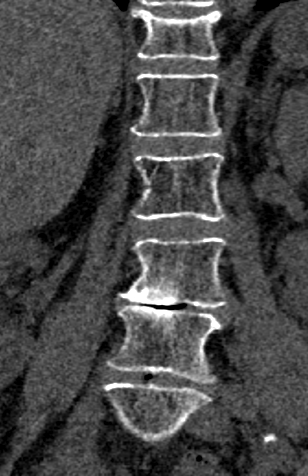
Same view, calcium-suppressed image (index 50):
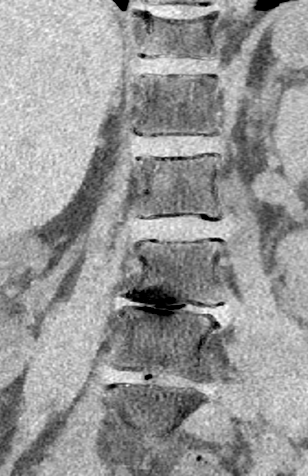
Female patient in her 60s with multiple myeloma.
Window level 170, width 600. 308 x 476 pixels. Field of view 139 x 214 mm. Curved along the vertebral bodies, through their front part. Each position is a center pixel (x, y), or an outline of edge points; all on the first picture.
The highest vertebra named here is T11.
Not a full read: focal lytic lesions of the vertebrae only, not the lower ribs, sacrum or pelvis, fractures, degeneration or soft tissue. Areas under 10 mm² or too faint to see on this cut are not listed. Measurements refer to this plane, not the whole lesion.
Top picture: spine CT, coronal reformat, conventional reconstruction; non-contrast, dual-layer spectral CT.
Levels shown: T11 to L5.
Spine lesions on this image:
- 9 by 4 mm focal osteolytic lesion, at center (188, 36).
- 15 by 11 mm focal osteolytic lesion, at center (160, 179).
- 9 by 6 mm focal osteolytic lesion, at center (197, 175).